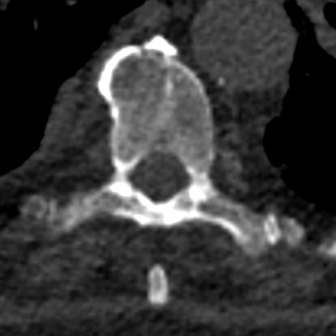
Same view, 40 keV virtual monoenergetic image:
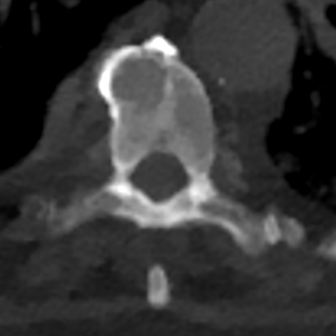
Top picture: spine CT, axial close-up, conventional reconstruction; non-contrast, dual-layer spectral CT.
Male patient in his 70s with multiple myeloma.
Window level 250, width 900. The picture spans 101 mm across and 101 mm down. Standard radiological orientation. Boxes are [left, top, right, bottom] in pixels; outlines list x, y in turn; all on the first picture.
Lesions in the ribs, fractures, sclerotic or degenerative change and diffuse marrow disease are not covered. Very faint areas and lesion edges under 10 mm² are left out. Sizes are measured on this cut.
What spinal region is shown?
Thoracic spine.
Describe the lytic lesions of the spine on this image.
No lytic lesion is recorded on this cut.